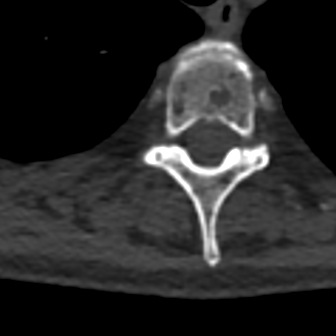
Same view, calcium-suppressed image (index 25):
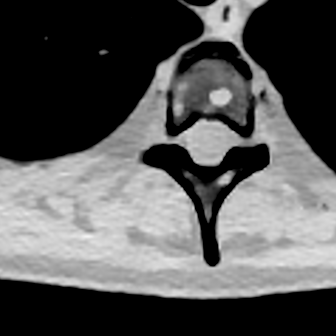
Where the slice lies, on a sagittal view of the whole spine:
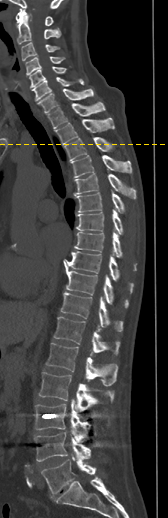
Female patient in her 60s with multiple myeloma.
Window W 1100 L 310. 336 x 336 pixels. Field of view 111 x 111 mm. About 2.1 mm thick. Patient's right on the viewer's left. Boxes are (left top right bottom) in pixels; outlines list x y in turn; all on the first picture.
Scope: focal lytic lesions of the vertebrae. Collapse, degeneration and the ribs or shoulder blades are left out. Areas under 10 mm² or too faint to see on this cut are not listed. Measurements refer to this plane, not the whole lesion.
First image: axial CT slice, enlarged on the vertebra, conventional image; unenhanced low-dose dual-energy scan.
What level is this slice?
This is T3.
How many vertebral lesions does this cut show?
One osteolytic lesion.
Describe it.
8 x 6 mm osteolytic lesion, at (209 89 231 106).